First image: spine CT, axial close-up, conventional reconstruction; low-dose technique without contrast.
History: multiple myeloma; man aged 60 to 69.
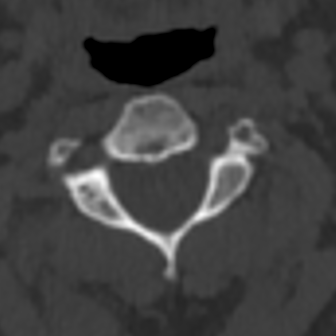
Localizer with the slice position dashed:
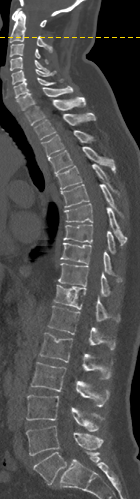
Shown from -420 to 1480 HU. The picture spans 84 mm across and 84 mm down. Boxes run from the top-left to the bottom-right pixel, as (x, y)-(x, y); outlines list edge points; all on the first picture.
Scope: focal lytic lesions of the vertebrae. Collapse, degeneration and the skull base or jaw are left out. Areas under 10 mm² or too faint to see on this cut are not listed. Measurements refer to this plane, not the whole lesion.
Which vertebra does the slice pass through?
This is C2.
C2 lies at (46, 92)-(268, 278).
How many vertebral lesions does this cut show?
No lytic lesion was outlined on this cut.